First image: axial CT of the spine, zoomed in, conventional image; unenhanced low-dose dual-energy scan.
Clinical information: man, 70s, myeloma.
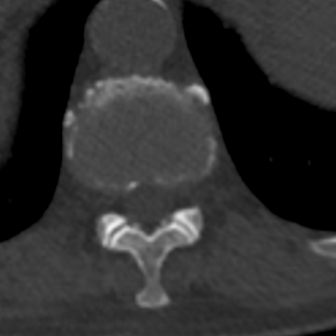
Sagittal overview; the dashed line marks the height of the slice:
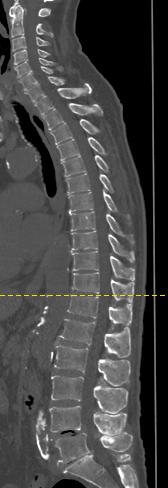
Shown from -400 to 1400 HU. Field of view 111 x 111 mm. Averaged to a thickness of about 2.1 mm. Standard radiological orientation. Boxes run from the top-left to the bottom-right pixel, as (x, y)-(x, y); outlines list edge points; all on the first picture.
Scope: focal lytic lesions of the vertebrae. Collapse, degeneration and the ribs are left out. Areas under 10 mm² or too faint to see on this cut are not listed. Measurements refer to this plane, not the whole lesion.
The slice cuts parts of T11 and T12.
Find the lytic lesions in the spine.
No lytic lesion was outlined on this cut.